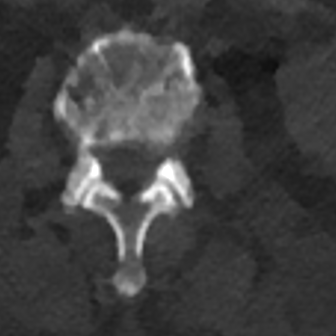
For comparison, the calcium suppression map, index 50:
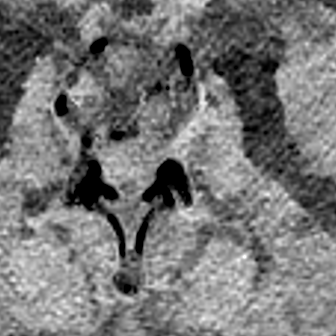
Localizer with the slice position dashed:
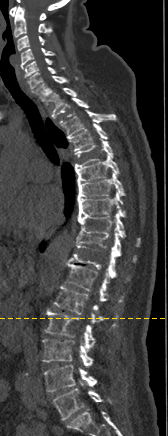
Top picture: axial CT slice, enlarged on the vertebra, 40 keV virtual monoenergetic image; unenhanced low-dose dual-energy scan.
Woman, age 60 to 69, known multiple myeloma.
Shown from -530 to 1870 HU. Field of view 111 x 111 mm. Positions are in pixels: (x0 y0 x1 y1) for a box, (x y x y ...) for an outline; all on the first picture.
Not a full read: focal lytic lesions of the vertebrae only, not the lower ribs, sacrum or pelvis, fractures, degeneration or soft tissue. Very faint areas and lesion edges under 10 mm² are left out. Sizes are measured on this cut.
The slice cuts parts of L1 and L2.
The vertebra's cross-section is at (57 30 200 207).
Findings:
Focal osteolytic lesion, 13 mm, seen as 2 separate areas, of which the first was measured, (105 48 133 86) and outline (85 72 91 76 95 88 102 90 103 93 97 97 89 93 83 99 82 108 80 108 69 97 69 88 76 86).
Summary: one focal osteolytic lesion.